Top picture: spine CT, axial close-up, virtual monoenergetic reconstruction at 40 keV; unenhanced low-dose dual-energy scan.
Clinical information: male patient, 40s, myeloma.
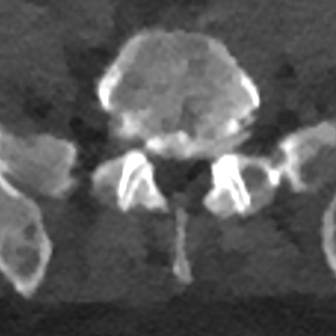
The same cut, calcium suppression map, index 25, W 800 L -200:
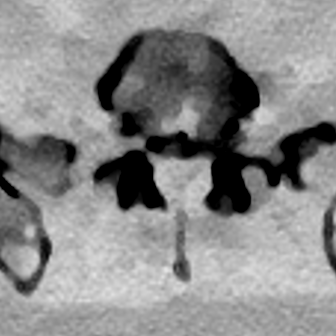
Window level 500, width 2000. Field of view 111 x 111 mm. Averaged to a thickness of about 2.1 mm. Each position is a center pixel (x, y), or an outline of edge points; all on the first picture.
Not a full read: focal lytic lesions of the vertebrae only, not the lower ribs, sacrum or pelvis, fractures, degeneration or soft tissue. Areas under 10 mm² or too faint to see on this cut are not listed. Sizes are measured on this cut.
Lumbar spine.
This is L5.
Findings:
Focal lytic lesion, 11 mm, outline (185, 102) (191, 112) (199, 115) (193, 123) (194, 135) (189, 135) (186, 130) (176, 127).